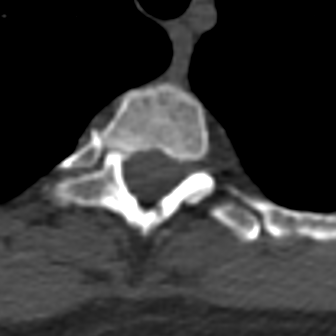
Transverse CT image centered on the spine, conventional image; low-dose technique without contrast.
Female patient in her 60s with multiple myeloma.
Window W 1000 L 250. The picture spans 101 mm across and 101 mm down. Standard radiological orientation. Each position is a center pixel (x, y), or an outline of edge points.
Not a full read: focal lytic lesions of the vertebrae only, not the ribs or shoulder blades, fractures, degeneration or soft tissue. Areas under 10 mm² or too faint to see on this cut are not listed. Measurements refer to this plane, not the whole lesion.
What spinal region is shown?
Thoracic spine.
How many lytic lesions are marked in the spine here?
No lytic lesion was outlined on this cut.